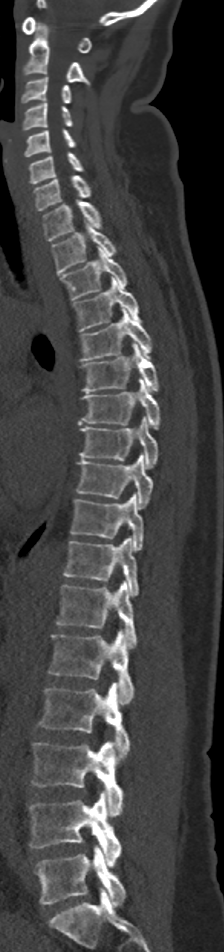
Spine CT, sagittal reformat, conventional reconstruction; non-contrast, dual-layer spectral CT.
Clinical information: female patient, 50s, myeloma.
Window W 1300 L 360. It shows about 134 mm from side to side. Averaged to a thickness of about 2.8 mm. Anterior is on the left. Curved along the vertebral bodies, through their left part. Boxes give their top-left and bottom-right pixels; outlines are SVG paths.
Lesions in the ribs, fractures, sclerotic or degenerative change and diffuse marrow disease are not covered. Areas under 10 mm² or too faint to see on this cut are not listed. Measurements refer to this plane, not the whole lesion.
Vertebrae in view: C1 to L5.
Spine lesions on this image:
4 by 3 mm lytic lesion, at x1=35 y1=50 x2=41 y2=54. Lytic lesion, 11 by 5 mm, at x1=106 y1=365 x2=114 y2=382; attenuation near 60 HU. Lytic lesion, 5 by 4 mm, at x1=64 y1=714 x2=70 y2=720. Lytic lesion, 8 by 6 mm, at x1=74 y1=701 x2=85 y2=710. 8 by 5 mm lytic lesion, at x1=61 y1=879 x2=70 y2=891.
In all, five lytic lesions on this image. Largest: 11 by 5 mm.